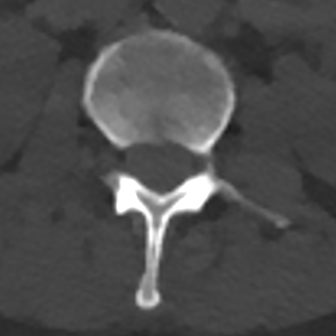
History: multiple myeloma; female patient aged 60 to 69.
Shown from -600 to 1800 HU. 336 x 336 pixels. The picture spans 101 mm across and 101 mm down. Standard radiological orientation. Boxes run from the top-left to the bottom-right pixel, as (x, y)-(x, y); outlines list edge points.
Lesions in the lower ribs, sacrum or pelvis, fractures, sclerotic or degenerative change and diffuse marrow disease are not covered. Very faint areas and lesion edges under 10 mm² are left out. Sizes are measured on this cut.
Spine CT, axial close-up, 40 keV virtual monoenergetic image; non-contrast, dual-layer spectral CT.
Lumbar spine.
The vertebra's cross-section is at (84, 30)-(285, 308).
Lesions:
No focal lytic lesion is marked on this image.